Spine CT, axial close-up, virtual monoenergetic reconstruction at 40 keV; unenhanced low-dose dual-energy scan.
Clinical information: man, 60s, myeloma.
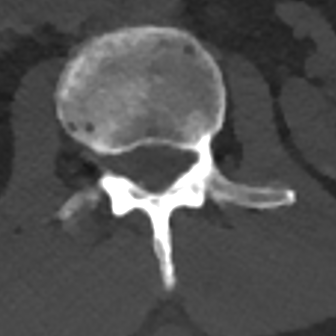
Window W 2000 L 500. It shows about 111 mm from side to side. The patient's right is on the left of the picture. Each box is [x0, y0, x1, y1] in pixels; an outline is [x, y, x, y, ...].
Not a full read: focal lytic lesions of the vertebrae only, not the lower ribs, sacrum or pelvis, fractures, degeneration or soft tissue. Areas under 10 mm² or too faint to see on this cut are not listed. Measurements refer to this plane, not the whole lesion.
The slice lies in the lumbar spine.
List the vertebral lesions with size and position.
No lytic lesion is recorded on this cut.